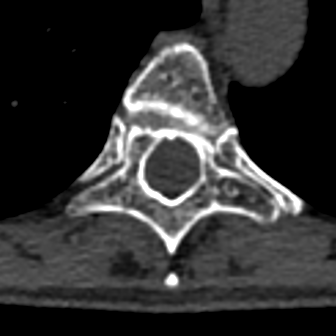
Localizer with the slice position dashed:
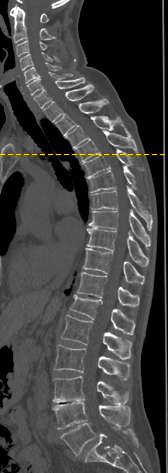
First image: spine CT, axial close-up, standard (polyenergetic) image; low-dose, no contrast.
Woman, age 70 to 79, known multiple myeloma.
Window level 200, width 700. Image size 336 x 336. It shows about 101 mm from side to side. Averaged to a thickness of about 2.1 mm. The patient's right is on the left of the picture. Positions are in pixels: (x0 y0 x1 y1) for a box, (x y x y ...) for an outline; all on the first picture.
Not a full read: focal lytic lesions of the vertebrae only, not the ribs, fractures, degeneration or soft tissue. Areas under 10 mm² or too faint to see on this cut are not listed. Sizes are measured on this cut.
The slice cuts parts of T4 and T5.
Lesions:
[{"label": "focal lytic lesion", "size": "18 mm", "location": "outline (176 57 179 57 184 67 183 71 174 67 162 70 156 76 158 79 170 76 171 83 153 92 143 92 140 97 135 96 140 85 158 65)", "density": "about 80 HU inside"}]